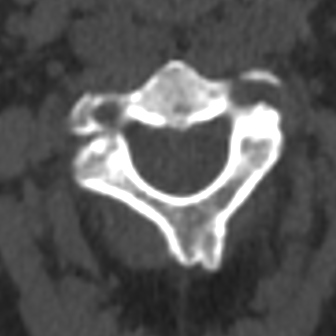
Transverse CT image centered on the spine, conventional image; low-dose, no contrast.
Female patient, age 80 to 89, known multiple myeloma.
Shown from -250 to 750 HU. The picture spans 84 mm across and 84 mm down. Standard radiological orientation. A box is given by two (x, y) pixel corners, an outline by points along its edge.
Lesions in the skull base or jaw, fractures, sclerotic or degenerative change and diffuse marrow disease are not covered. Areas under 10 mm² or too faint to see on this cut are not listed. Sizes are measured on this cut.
The slice cuts parts of C2 and C3.
The vertebra's cross-section is at (66, 61)-(283, 271).
Recorded lesions:
No lytic lesion is recorded on this cut.